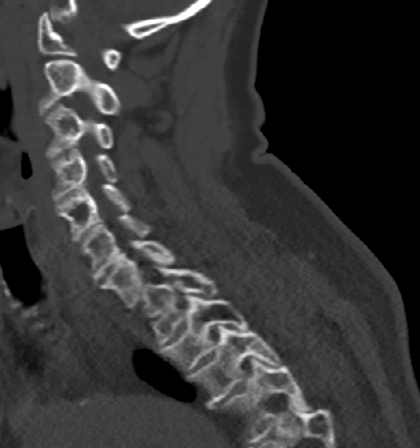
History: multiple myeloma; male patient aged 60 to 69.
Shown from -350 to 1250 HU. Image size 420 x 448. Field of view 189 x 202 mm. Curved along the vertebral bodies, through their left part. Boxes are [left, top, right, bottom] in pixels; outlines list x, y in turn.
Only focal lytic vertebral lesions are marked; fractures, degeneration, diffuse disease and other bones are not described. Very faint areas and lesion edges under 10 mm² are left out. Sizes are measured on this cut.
Sagittal CT reformat of the spine, conventional reconstruction; non-contrast, dual-layer spectral CT.
Levels shown: C1 to T5.
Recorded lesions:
8 by 5 mm lytic lesion, at [59, 117, 75, 129]. 10 by 9 mm lytic lesion, at [68, 204, 88, 224]; attenuation near 0 HU. 6 by 4 mm lytic lesion, at [90, 239, 99, 250]. 6 by 3 mm lytic lesion, at [152, 295, 159, 306]. 8 by 7 mm lytic lesion, at [183, 339, 199, 356]. Lytic lesion, 16 by 6 mm, at [198, 306, 234, 321]; attenuation near -80 HU. Lytic lesion, 10 by 6 mm, at [209, 368, 228, 384]; attenuation near 80 HU.
Total: seven lytic lesions. Largest: 16 by 6 mm.